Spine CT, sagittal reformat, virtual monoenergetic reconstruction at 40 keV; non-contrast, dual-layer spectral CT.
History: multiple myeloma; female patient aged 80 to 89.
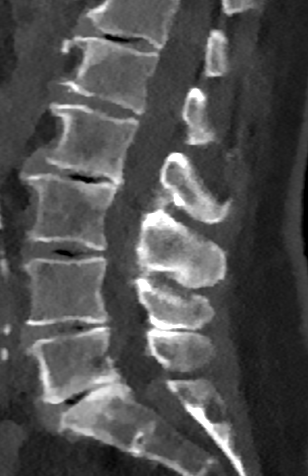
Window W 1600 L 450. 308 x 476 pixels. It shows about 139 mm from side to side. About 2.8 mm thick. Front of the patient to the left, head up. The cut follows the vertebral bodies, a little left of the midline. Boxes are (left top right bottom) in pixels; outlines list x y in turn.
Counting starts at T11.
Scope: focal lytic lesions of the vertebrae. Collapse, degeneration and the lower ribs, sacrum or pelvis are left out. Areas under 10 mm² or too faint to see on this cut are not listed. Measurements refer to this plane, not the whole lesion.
The image shows T11 to L5.
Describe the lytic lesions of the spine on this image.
10 x 4 mm focal osteolytic lesion, at (82 136 104 145). 6 x 3 mm focal osteolytic lesion, at (50 189 56 202). Focal osteolytic lesion, 7 x 5 mm, at (39 264 54 274).
In all, three focal osteolytic lesions on this image. The largest measures 10 x 4 mm.